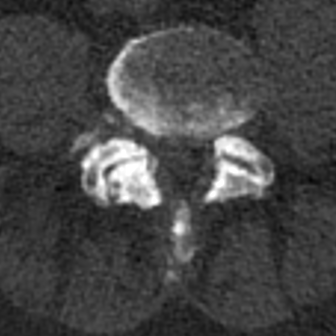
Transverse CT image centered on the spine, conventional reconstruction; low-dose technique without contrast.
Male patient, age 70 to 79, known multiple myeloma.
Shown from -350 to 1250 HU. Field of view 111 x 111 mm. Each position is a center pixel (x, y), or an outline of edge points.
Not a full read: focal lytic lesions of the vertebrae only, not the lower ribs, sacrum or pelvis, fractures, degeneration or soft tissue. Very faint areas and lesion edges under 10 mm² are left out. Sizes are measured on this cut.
The slice lies in the lumbar spine.
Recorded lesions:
No lytic lesion is recorded on this cut.